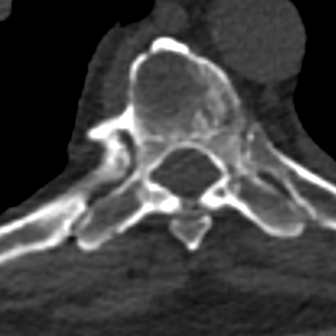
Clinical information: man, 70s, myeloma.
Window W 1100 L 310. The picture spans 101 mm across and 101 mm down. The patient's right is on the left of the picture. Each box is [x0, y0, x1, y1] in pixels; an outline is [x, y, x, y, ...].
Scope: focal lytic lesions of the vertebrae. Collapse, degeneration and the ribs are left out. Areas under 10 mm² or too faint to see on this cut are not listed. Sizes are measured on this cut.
Spine CT, axial close-up, standard (polyenergetic) image; low-dose technique without contrast.
Thoracic spine.
The slice cuts parts of T7 and T8.
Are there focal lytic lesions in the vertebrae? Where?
[{"label": "lytic lesion", "size": "21 by 18 mm", "location": "outline [167, 51, 187, 61, 186, 70, 204, 89, 199, 95, 189, 93, 181, 101, 174, 117, 136, 98, 136, 77, 140, 68, 154, 54]"}]